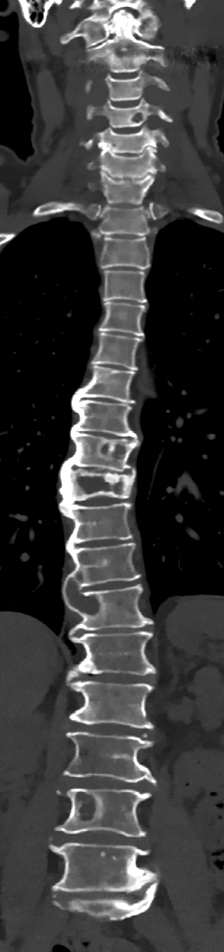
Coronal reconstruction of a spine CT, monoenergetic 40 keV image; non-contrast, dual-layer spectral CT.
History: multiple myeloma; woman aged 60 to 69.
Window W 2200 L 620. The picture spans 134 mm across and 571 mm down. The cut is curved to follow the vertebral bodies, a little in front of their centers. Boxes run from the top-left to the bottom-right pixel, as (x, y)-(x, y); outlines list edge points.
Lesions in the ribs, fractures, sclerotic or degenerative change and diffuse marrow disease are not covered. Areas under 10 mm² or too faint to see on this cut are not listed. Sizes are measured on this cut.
Levels shown: C1 to L5.
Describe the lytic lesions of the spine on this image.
| Finding | Size | Location |
|---|---|---|
| lytic lesion | 0.6 x 0.4 cm | (133, 113)-(140, 121) |
| lytic lesion | 0.9 x 0.7 cm | in 2 parts (size of the first), (112, 444)-(124, 458) and (101, 445)-(107, 453) |
| lytic lesion | 2.7 x 1.1 cm | outline (79, 476) (101, 477) (105, 482) (107, 482) (110, 485) (121, 483) (121, 487) (117, 492) (115, 492) (111, 488) (109, 490) (100, 489) (90, 493) (86, 493) (84, 489) (79, 486) (79, 482) (77, 479) |
| lytic lesion | 2.6 x 1.3 cm | in 2 parts (size of the first), outline (69, 579) (75, 581) (76, 590) (79, 594) (83, 596) (93, 596) (96, 599) (99, 603) (97, 612) (94, 614) (89, 614) (85, 611) (79, 610) (70, 604) (70, 599) (66, 591) and (76, 572)-(82, 579) |
| lytic lesion | 1.0 x 0.7 cm | (79, 553)-(94, 564) |
| lytic lesion | 0.7 x 0.6 cm | (79, 748)-(88, 758) |
| lytic lesion | 1.8 x 1.1 cm | outline (79, 792) (91, 796) (94, 800) (95, 810) (92, 815) (92, 818) (89, 820) (82, 820) (80, 818) (81, 814) (79, 810) (82, 805) (82, 802) (80, 800) (76, 800) (76, 795) |